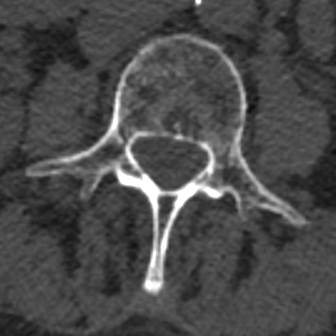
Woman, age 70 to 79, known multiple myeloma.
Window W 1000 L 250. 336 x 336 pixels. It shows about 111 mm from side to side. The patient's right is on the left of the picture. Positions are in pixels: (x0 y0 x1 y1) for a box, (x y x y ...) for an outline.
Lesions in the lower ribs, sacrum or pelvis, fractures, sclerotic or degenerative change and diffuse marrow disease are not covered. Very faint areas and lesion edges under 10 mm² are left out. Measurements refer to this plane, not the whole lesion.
Axial CT of the spine, zoomed in, conventional reconstruction; unenhanced low-dose dual-energy scan.
Lumbar spine.
Vertebra: (28 34 304 290).
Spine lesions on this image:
[{"label": "lytic lesion", "size": "7 x 5 mm", "location": "seen as 2 separate areas, of which the first was measured, (131 107 147 125) and (138 86 157 103)"},
{"label": "lytic lesion", "size": "13 x 9 mm", "location": "(162 106 201 135)"}]